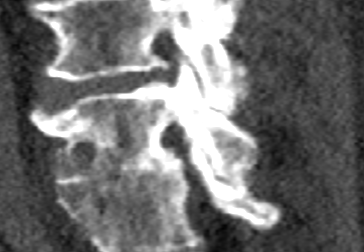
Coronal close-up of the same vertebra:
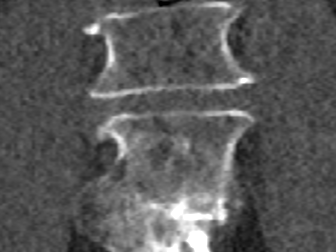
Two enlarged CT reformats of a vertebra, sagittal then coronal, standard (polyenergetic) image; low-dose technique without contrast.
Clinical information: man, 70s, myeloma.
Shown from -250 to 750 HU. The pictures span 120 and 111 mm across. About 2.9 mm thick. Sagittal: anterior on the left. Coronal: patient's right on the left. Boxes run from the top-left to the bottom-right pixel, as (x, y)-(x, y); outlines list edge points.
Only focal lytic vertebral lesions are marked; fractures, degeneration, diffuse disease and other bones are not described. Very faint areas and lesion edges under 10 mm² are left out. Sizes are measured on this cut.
Region: lumbar spine.
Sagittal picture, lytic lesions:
- Focal lytic lesion, 0.7 x 0.6 cm, at (74, 142)-(93, 161).
- Focal lytic lesion, 0.9 x 0.5 cm, at (115, 122)-(129, 147).
- Focal lytic lesion, 0.5 x 0.3 cm, at (97, 197)-(105, 212).
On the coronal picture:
- Focal lytic lesion, 0.4 x 0.3 cm, at (182, 63)-(192, 73).
- Focal lytic lesion, 0.7 x 0.4 cm, at (114, 160)-(126, 180).
- Focal lytic lesion, 0.9 x 0.4 cm, seen as 2 separate areas, of which the first was measured, (153, 118)-(178, 135) and (156, 142)-(170, 159).
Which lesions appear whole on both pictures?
Sagittal (74, 142)-(93, 161) matches coronal (114, 160)-(126, 180); AP 6 mm, transverse 4 mm, craniocaudal 7 mm.